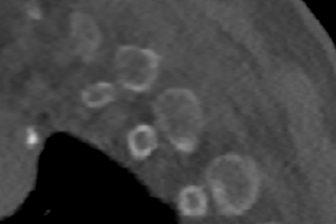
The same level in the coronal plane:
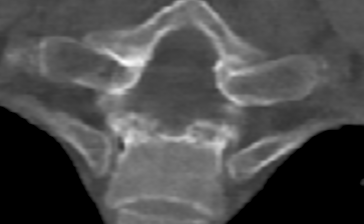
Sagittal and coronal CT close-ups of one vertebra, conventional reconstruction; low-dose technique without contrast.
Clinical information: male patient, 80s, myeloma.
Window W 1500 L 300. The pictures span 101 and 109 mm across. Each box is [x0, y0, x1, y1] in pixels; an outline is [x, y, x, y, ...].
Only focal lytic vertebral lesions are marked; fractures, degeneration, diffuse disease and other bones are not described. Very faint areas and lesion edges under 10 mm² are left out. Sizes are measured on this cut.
Cervical and thoracic spine.
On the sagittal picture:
7 mm focal osteolytic lesion, outline [134, 55, 143, 58, 140, 75, 136, 78, 130, 77, 125, 71, 125, 64].
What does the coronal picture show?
13 mm focal osteolytic lesion, outline [67, 48, 81, 49, 97, 55, 101, 61, 91, 69, 67, 71, 59, 57, 60, 51].
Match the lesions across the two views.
The lesion at [125, 55, 143, 78] (sagittal) is the one at [59, 48, 101, 72] (coronal): 6 mm front to back, 13 mm side to side, 7 mm tall.